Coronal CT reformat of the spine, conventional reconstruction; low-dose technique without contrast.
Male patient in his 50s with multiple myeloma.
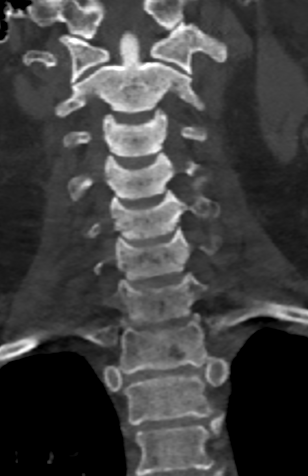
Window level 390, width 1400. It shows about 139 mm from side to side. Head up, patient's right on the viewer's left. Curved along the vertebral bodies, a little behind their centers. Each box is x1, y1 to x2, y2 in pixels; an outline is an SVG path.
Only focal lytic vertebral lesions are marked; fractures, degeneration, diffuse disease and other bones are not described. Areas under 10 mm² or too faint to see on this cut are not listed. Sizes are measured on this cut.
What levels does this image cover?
Levels shown: C1 to T3.
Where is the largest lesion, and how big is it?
12 mm osteolytic lesion, at x1=125 y1=332 x2=136 y2=357; attenuation near 100 HU.
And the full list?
- 12 mm osteolytic lesion, at x1=125 y1=332 x2=136 y2=357; attenuation near 100 HU.
- 8 mm osteolytic lesion, at x1=169 y1=345 x2=184 y2=359.